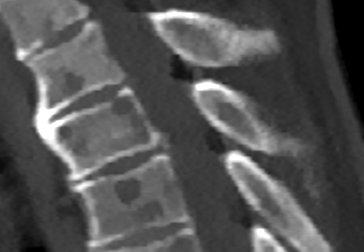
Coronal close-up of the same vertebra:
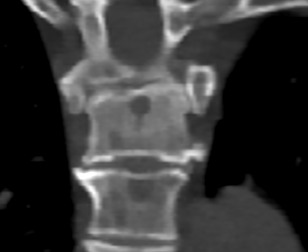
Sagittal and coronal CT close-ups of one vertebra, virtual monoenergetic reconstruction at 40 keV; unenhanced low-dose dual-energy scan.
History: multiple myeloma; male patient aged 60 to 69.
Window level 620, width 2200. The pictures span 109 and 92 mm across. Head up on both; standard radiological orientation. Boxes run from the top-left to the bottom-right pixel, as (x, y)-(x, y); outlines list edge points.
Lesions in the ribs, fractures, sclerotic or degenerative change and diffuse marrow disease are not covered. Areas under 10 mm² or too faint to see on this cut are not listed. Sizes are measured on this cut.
The pictures show the thoracic spine.
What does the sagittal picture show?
- Lytic lesion, 7 x 5 mm, at (63, 73)-(81, 93).
- Lytic lesion, 10 x 5 mm, outline (63, 126) (71, 128) (69, 141) (73, 144) (84, 142) (85, 149) (74, 152) (66, 146) (67, 141) (59, 137) (59, 128).
- Lytic lesion, 16 x 7 mm, outline (117, 98) (127, 99) (133, 104) (146, 128) (149, 138) (145, 143) (132, 143) (130, 137) (133, 133) (129, 123) (112, 113) (111, 107).
- Lytic lesion, 8 x 7 mm, outline (131, 179) (139, 181) (140, 192) (129, 203) (124, 203) (115, 191) (115, 183).
- Lytic lesion, 8 x 6 mm, outline (145, 201) (158, 201) (162, 207) (162, 212) (155, 214) (152, 221) (145, 221) (148, 216) (138, 209).
- Lytic lesion, partly visible, at (169, 237)-(192, 251).
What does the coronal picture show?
Lytic lesion, 8 x 6 mm, outline (135, 98) (146, 98) (150, 102) (149, 112) (144, 114) (139, 123) (128, 103).
Lytic lesion, 9 x 6 mm, seen as 2 separate areas, of which the first was measured, outline (129, 180) (149, 180) (155, 182) (158, 188) (153, 191) (150, 198) (136, 201) (131, 197) and (115, 210)-(124, 225).
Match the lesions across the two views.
The lesion at (111, 98)-(149, 143) (sagittal) is the one at (128, 98)-(150, 123) (coronal): 12 mm front to back, 7 mm side to side, 14 mm tall.